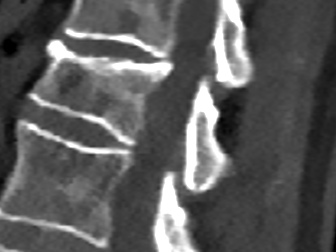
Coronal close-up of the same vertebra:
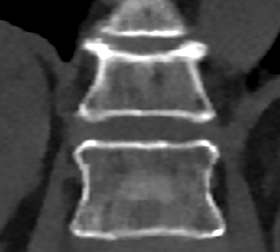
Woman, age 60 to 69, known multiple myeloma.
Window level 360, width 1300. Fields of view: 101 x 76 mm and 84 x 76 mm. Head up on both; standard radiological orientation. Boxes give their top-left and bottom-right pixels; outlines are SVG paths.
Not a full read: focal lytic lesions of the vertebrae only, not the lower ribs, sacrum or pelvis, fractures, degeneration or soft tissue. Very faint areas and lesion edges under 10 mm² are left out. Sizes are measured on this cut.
Sagittal and coronal CT close-ups of one vertebra, virtual monoenergetic reconstruction at 40 keV; non-contrast, dual-layer spectral CT.
The pictures show the thoracic and lumbar spine.
Centered on T12. Neighbors in view: T11 and L1.
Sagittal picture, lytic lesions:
1.0 x 0.5 cm osteolytic lesion, at x1=60 y1=70 x2=85 y2=94.
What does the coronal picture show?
0.5 x 0.3 cm osteolytic lesion, at x1=153 y1=68 x2=164 y2=83. Osteolytic lesion, 0.5 x 0.3 cm, at x1=193 y1=218 x2=208 y2=227.
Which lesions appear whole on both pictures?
The lesion at x1=60 y1=70 x2=85 y2=94 (sagittal) is the one at x1=153 y1=68 x2=164 y2=83 (coronal): 8 mm front to back, 3 mm side to side, 7 mm tall.